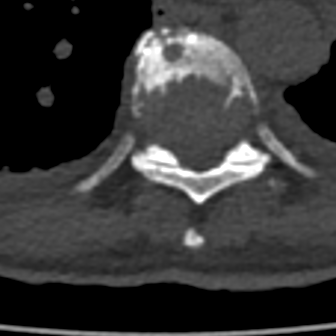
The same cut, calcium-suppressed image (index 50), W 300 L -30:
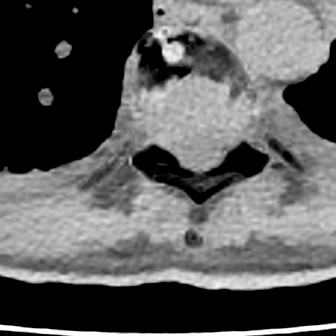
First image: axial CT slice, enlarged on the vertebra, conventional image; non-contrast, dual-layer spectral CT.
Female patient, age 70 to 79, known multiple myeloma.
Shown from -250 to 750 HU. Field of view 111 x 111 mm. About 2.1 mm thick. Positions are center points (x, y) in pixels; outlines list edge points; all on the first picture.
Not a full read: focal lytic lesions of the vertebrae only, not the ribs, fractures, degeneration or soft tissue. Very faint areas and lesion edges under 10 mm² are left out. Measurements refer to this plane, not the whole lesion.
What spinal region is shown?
Thoracic spine.
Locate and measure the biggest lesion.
20 x 9 mm focal osteolytic lesion, in 3 parts (size of the first), outline (225, 80) (229, 82) (229, 91) (223, 101) (225, 106) (238, 97) (244, 97) (252, 104) (252, 113) (245, 123) (231, 120) (218, 107) (212, 96) (200, 86) (201, 83) (219, 85), outline (171, 86) (175, 87) (175, 93) (169, 102) (160, 108) (151, 108) (138, 98) (141, 92) (154, 91) (164, 96) and center (173, 52).